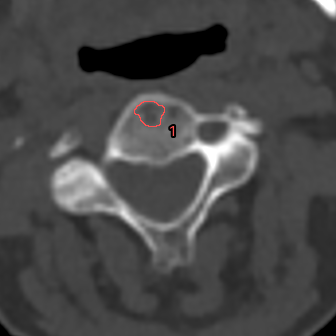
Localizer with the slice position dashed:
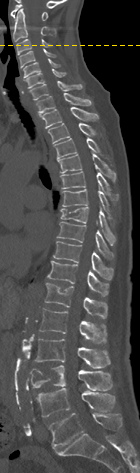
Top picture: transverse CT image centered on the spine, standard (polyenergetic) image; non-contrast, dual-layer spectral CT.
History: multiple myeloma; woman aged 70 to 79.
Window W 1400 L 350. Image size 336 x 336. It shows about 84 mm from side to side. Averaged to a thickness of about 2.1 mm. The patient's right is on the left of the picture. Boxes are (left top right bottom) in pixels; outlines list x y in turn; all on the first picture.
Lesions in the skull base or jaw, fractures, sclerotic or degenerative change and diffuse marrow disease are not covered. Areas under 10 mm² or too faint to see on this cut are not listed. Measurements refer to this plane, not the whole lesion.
The slice cuts parts of C3 and C4.
Vertebra: (49 91 261 269).
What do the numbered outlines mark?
1. Focal lytic lesion, 7 x 6 mm, outline (144 102 153 102 163 108 158 124 146 124 135 112).